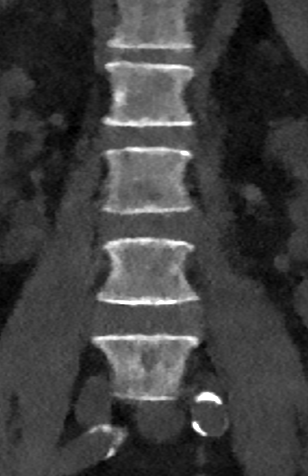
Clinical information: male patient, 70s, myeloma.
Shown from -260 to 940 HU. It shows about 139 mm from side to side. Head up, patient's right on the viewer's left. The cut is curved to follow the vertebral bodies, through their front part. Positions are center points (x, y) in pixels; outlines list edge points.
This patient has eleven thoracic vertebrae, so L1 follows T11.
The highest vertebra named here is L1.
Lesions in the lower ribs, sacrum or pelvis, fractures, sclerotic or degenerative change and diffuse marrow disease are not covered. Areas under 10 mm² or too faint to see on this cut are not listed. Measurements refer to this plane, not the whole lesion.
Coronal reconstruction of a spine CT, monoenergetic 40 keV image; non-contrast, dual-layer spectral CT.
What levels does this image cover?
Levels shown: L1 to L5.
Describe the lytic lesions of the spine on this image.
10 x 7 mm focal osteolytic lesion, at center (148, 360).